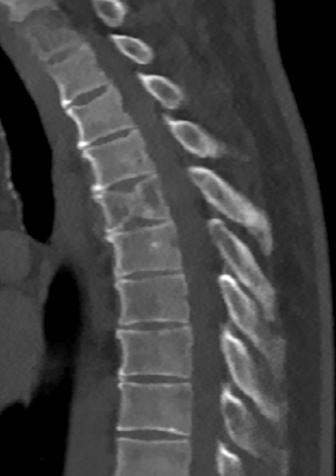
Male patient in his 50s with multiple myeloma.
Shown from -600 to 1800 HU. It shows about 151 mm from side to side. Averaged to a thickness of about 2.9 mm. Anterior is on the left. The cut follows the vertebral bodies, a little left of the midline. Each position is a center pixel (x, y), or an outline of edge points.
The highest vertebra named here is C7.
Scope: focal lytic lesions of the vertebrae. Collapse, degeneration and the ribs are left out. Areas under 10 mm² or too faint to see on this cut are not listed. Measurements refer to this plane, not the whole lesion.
Sagittal CT reformat of the spine, 40 keV virtual monoenergetic image; low-dose technique without contrast.
Vertebrae in view: C7 to T10.
Recorded lesions:
| Label | Size on this cut | Position |
|---|---|---|
| lytic lesion | 10 x 7 mm | seen as 2 separate areas, of which the first was measured, center (56, 19) and center (40, 40) |
| lytic lesion | 8 x 7 mm | center (119, 213) |
| lytic lesion | 9 x 6 mm | center (151, 194) |